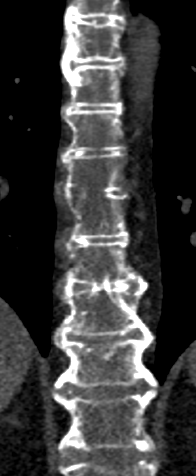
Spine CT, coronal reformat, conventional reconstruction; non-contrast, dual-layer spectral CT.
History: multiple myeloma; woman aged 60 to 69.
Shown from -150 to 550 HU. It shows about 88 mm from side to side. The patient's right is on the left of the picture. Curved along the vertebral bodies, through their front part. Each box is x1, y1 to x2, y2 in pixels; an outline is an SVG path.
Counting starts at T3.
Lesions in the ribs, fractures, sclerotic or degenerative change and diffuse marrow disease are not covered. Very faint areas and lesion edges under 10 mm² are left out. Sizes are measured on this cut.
The image shows T3 to L1.
Vertebrae:
T3: x1=65 y1=0 x2=123 y2=20; T4: x1=61 y1=21 x2=123 y2=65; T5: x1=63 y1=65 x2=123 y2=110; T6: x1=65 y1=110 x2=121 y2=151; T7: x1=63 y1=153 x2=119 y2=202; T8: x1=69 y1=194 x2=127 y2=240; T9: x1=65 y1=241 x2=137 y2=291; T10: x1=57 y1=278 x2=151 y2=338; T11: x1=54 y1=338 x2=156 y2=388; T12: x1=54 y1=393 x2=154 y2=450; L1: x1=61 y1=462 x2=156 y2=475
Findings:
1.6 x 1.1 cm osteolytic lesion, outline M100 30H108L110 33L111 39L108 51L106 54L96 51L93 54L84 55L83 53L86 51L84 43L92 40L90 38H84L86 34Z.
2.4 x 1.4 cm osteolytic lesion, in 2 parts (size of the first), outline M93 159L104 160L110 168L108 182L106 186L99 189L81 187L76 202H73V190L77 186L73 178V173L81 165Z and outline M90 197L108 200V207L110 209V211L102 214V220L96 231L88 229L82 222V211L80 208Z.
1.7 x 1.2 cm osteolytic lesion, outline M80 249L86 254L90 252L98 254L101 249H105L109 255L114 257V261L105 274L100 276L93 275L92 272L84 266L78 251Z.
2.1 x 1.4 cm osteolytic lesion, outline M101 291L104 292L113 306L112 313L116 317L113 327H97L92 321L88 322L86 320L88 312L75 305L80 299V295H84L87 300H93L92 298L96 297Z.